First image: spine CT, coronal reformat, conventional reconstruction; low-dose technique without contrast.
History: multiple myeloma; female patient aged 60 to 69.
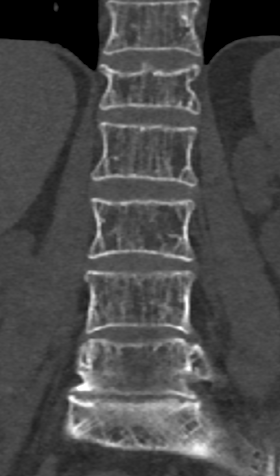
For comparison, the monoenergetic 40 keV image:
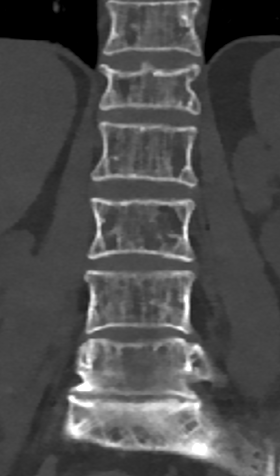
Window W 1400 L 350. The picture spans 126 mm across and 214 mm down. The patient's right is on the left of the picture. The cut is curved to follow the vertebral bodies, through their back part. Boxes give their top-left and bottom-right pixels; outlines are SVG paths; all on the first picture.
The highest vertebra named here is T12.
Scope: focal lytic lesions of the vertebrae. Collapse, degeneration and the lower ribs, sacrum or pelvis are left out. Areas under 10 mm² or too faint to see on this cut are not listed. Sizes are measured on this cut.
Levels shown: T12 to L5.
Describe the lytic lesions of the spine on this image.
Lytic lesion, 18 mm, seen as 2 separate areas, of which the first was measured, outline M140 7L145 8L144 20L141 24L131 23L129 25L133 30L137 31L135 36L136 40L130 45L125 39L121 38L125 34L126 14L129 8L137 9Z and x1=172 y1=22 x2=187 y2=41. 12 mm lytic lesion, at x1=115 y1=78 x2=139 y2=99. 8 mm lytic lesion, at x1=175 y1=76 x2=184 y2=92. Lytic lesion, 21 mm, seen as 5 separate areas, of which the first was measured, x1=160 y1=132 x2=185 y2=176, x1=108 y1=132 x2=117 y2=155, x1=138 y1=133 x2=150 y2=152, x1=123 y1=130 x2=131 y2=148 and x1=134 y1=158 x2=147 y2=168. Lytic lesion, 22 mm, seen as 2 separate areas, of which the first was measured, x1=145 y1=206 x2=182 y2=249 and x1=101 y1=208 x2=119 y2=249. 16 mm lytic lesion, seen as 3 separate areas, of which the first was measured, outline M130 287H138L147 291L150 295L147 298L144 295L142 296L139 302L140 314L135 321H130L131 316L128 312L132 306V291Z, x1=171 y1=288 x2=183 y2=309 and x1=97 y1=279 x2=105 y2=289. Lytic lesion, 14 mm, at x1=123 y1=348 x2=148 y2=371.
Summary: seven lytic lesions.